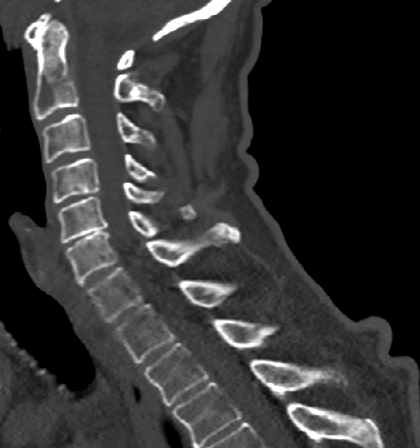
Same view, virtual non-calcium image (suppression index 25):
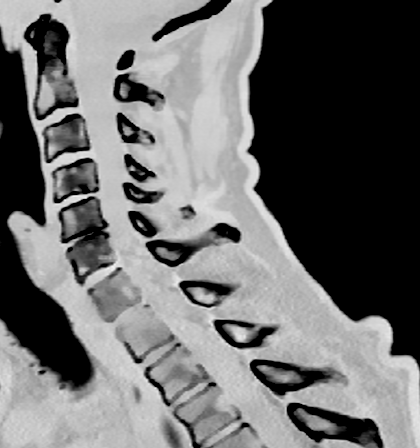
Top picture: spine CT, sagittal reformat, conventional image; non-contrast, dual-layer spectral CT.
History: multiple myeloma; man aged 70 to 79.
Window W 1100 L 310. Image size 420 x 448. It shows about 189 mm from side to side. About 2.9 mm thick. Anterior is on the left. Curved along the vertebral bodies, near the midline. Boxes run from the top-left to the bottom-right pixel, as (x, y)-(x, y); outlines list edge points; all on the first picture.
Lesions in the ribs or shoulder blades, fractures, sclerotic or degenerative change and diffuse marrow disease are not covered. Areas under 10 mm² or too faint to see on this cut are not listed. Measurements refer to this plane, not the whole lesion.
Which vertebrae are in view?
Levels shown: C1 to T4.
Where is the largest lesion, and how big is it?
16 by 7 mm osteolytic lesion, at (38, 76)-(54, 110).
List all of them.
16 by 7 mm osteolytic lesion, at (38, 76)-(54, 110).
11 by 3 mm osteolytic lesion, at (56, 171)-(62, 194).
6 by 3 mm osteolytic lesion, at (78, 262)-(85, 274).
6 by 3 mm osteolytic lesion, at (124, 288)-(134, 298).